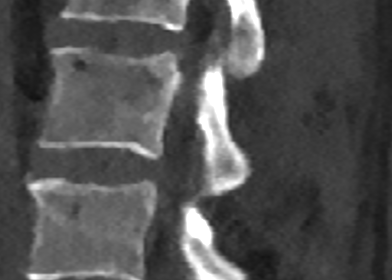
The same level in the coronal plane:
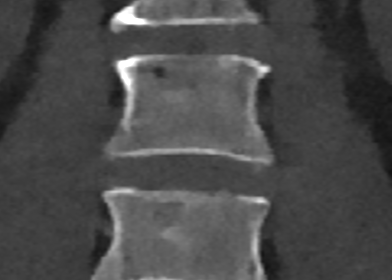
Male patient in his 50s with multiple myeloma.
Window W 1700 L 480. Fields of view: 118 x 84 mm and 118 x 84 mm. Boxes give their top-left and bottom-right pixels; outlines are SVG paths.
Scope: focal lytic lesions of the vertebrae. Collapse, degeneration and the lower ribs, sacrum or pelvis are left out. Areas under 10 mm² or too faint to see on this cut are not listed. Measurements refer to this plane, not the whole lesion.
Spine CT, one level in sagittal and coronal reformats, monoenergetic 40 keV image; low-dose technique without contrast.
Region: lumbar spine.
Centered on L3. Neighbors in view: L2 and L4.
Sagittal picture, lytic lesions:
Osteolytic lesion, 4 mm, at x1=72 y1=59 x2=85 y2=71.
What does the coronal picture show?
Osteolytic lesion, 4 mm, at x1=152 y1=67 x2=165 y2=78.
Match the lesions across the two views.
Sagittal x1=72 y1=59 x2=85 y2=71 matches coronal x1=152 y1=67 x2=165 y2=78; AP 4 mm, transverse 4 mm, craniocaudal 4 mm.